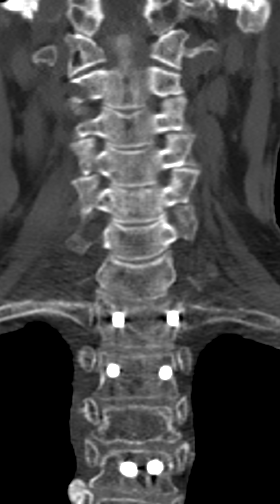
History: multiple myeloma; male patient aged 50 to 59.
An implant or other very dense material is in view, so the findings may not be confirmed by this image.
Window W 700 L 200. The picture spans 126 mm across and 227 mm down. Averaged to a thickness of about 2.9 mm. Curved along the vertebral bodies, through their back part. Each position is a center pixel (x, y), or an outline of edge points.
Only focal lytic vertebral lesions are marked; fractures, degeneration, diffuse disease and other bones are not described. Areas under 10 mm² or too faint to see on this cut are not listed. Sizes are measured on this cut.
Spine CT, coronal reformat, 120 keV virtual monoenergetic image; low-dose, no contrast.
The image shows C1 to T5.
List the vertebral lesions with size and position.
8 by 4 mm osteolytic lesion, at center (136, 241). Osteolytic lesion, 23 by 13 mm, at center (138, 425).
Total: two osteolytic lesions. Largest: 23 by 13 mm.